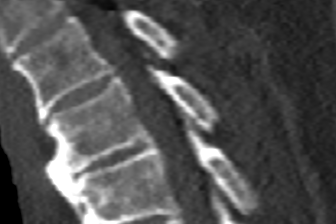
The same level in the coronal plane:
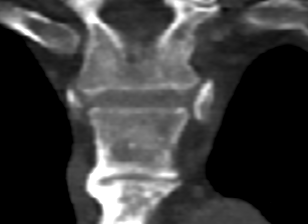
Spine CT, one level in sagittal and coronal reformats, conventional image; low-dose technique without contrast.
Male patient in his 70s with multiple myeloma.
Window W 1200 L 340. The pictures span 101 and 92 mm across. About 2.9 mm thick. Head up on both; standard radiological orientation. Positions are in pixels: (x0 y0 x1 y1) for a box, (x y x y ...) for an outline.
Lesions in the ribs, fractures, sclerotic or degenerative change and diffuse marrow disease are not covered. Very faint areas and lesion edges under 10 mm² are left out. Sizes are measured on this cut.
Region: thoracic spine.
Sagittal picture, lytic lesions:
- 6 x 4 mm focal osteolytic lesion, at (53 49 68 67).
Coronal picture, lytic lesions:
8 x 6 mm focal osteolytic lesion, outline (114 140 128 141 130 160 120 160 113 154 111 147).